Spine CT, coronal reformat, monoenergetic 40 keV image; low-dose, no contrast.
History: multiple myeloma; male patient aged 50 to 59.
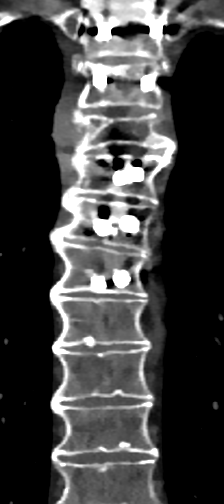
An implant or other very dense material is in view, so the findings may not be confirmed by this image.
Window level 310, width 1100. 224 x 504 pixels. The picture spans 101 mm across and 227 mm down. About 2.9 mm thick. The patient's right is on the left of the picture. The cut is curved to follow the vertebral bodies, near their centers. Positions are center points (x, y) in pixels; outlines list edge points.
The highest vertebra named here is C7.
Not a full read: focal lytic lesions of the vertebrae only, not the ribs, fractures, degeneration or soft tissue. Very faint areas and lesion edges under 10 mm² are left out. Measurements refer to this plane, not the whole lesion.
Vertebrae in view: C7 to T10.
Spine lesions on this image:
2.0 x 0.9 cm lytic lesion, at center (127, 130).
0.8 x 0.2 cm lytic lesion, at center (84, 328).
0.6 x 0.4 cm lytic lesion, at center (127, 370).
0.8 x 0.4 cm lytic lesion, at center (77, 477).